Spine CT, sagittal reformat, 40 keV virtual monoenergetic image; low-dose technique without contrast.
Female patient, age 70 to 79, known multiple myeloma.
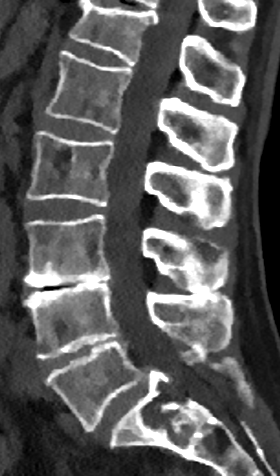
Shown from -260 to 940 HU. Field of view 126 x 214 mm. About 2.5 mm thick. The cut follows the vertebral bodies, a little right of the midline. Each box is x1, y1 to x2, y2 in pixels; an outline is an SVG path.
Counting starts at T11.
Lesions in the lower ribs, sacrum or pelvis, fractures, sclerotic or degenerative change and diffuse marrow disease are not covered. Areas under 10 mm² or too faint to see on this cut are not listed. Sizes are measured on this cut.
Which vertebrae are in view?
Levels shown: T11 to L5.
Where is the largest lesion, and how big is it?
21 x 6 mm osteolytic lesion, at x1=85 y1=223 x2=98 y2=268.
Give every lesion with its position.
- 18 x 12 mm osteolytic lesion, at x1=42 y1=143 x2=71 y2=179.
- 21 x 6 mm osteolytic lesion, at x1=85 y1=223 x2=98 y2=268.
- 6 x 4 mm osteolytic lesion, at x1=56 y1=325 x2=65 y2=336.